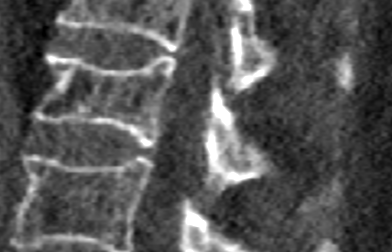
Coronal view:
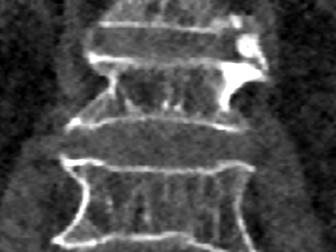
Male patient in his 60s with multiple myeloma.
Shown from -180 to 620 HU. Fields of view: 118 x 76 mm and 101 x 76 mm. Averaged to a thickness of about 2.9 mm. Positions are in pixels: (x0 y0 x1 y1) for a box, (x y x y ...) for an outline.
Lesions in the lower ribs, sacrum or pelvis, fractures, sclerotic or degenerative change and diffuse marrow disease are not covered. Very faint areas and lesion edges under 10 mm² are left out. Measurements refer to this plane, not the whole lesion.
Spine CT, one level in sagittal and coronal reformats, conventional reconstruction; non-contrast, dual-layer spectral CT.
The pictures show the thoracic and lumbar spine.
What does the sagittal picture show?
| Label | Size on this cut | Position |
|---|---|---|
| lytic lesion | 4 x 3 mm | (166 22 175 35) |
| lytic lesion | 18 x 8 mm | outline (78 70 90 73 90 92 61 113 47 113 46 105 65 93) |
| lytic lesion | 12 x 4 mm | outline (157 78 159 81 154 89 147 88 143 91 142 103 135 110 134 95 140 88 140 83 151 82) |
| lytic lesion | 13 x 6 mm | outline (46 189 58 198 58 220 62 225 61 229 51 233 43 229 43 209 46 205 43 201 43 191) |
| lytic lesion | 11 x 6 mm | outline (107 178 113 180 110 190 113 210 110 213 95 206 95 201 104 190 101 184) |
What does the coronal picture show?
| Label | Size on this cut | Position |
|---|---|---|
| lytic lesion | 5 x 4 mm | (145 2 157 16) |
| lytic lesion | 18 x 13 mm | outline (129 70 160 72 163 75 163 93 157 105 150 110 126 97 122 102 124 110 117 114 119 77) |
| lytic lesion | 10 x 6 mm | in 2 parts (size of the first), outline (93 202 104 206 111 225 107 230 103 230 90 220 86 210) and outline (113 176 117 176 124 187 124 198 118 206 112 205 112 195 109 191 109 179) |
| lytic lesion | partly shown | in 2 parts, outline (224 196 232 200 235 225 241 232 241 240 247 251 226 251 216 243 220 238 220 201) and outline (201 216 208 216 212 221 212 235 203 241 197 236 197 231 203 226) |
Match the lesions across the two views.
Sagittal (46 70 90 113) matches coronal (116 70 163 114); AP 13 mm, transverse 14 mm, craniocaudal 13 mm.